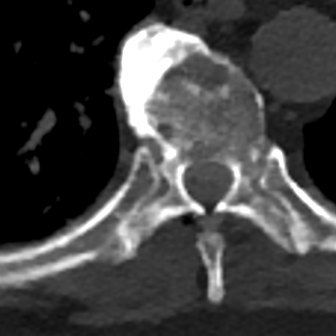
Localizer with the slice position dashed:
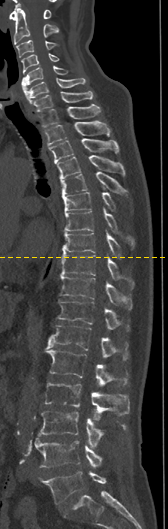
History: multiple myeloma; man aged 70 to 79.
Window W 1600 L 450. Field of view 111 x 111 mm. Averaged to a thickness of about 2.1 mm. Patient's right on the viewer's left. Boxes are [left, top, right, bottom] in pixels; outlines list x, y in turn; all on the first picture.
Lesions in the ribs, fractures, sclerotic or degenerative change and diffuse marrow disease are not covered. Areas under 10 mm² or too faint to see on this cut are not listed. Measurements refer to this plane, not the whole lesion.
Top picture: transverse CT image centered on the spine, monoenergetic 40 keV image; unenhanced low-dose dual-energy scan.
The slice cuts parts of T8 and T9.
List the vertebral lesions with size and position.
[{"label": "lytic lesion", "size": "6 x 4 mm", "location": "[158, 123, 172, 139]"},
{"label": "lytic lesion", "size": "21 x 10 mm", "location": "outline [192, 55, 205, 58, 210, 64, 223, 67, 228, 79, 223, 84, 215, 84, 209, 89, 191, 78, 183, 78, 179, 75, 170, 81, 164, 80, 167, 73]"}]